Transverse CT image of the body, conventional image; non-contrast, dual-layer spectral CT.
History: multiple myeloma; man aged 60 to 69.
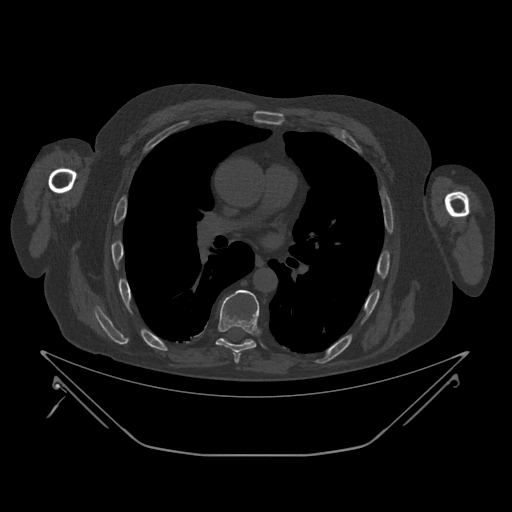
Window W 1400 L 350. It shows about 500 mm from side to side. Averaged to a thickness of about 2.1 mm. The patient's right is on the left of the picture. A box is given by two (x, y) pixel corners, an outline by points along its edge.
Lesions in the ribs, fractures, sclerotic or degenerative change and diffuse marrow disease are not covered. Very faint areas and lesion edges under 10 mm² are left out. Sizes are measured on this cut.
The slice lies in the thoracic spine.
The vertebra's cross-section is at (216, 291)-(258, 353).
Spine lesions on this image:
34 x 27 mm lytic lesion, outline (238, 293) (251, 295) (254, 299) (256, 310) (251, 314) (250, 320) (237, 319) (235, 314) (229, 318) (229, 315) (226, 313) (227, 309) (226, 308) (223, 310) (227, 300).